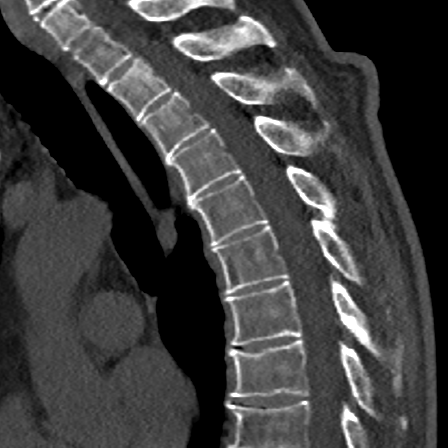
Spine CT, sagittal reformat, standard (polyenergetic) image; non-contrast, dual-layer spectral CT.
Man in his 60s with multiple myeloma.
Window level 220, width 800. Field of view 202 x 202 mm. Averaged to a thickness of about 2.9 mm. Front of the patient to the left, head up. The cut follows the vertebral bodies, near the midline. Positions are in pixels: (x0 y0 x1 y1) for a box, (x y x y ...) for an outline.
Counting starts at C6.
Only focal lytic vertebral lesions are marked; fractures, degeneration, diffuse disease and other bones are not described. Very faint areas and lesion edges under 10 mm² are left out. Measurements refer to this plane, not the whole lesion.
Vertebrae in view: C6 to T9.
Vertebrae:
C6: (25 0 55 14)
C7: (35 0 91 50)
T1: (74 0 234 84)
T2: (107 17 275 119)
T3: (142 72 314 159)
T4: (168 117 327 200)
T5: (190 166 334 245)
T6: (213 220 360 293)
T7: (226 279 401 388)
T8: (229 341 407 423)
T9: (228 401 366 447)
Lesions:
| Label | Size on this cut | Position |
|---|---|---|
| osteolytic lesion | 10 mm | (83 38 101 54) |
| osteolytic lesion | 10 mm | (173 109 195 115) |
| osteolytic lesion | 12 mm | (226 259 238 284) |
| osteolytic lesion | 8 mm | (242 421 249 438) |